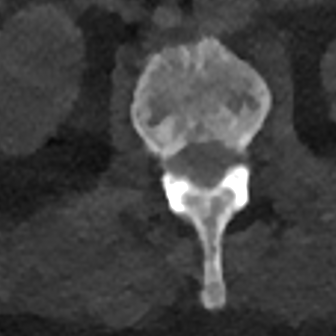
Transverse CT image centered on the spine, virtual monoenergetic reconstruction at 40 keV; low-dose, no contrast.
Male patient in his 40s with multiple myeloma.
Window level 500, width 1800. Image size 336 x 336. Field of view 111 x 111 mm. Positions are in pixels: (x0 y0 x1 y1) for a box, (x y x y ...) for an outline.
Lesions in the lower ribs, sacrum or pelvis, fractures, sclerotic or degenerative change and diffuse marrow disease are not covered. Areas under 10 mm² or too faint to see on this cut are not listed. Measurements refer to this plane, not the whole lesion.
The slice lies in the lumbar spine.
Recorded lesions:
[{"label": "focal lytic lesion", "size": "12 mm", "location": "(148 92 171 126)"},
{"label": "focal lytic lesion", "size": "11 mm", "location": "(225 90 257 112)"}]